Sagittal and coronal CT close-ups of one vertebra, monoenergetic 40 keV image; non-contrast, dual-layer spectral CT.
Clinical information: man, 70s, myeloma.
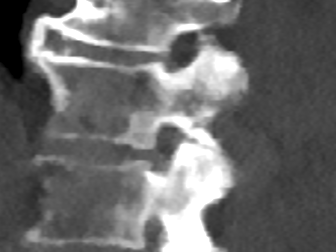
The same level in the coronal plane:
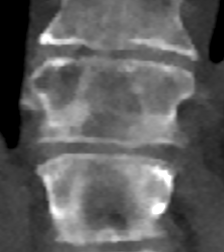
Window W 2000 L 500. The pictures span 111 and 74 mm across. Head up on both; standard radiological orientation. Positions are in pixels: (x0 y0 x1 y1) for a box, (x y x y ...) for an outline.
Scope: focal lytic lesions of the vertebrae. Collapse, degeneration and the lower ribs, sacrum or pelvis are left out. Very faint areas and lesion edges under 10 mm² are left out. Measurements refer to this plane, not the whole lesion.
Thoracic and lumbar spine.
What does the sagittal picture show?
6 by 3 mm focal lytic lesion, at (80 117 93 131).
8 by 4 mm focal lytic lesion, at (41 162 63 175).
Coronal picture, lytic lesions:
8 by 6 mm focal lytic lesion, at (60 65 81 84).